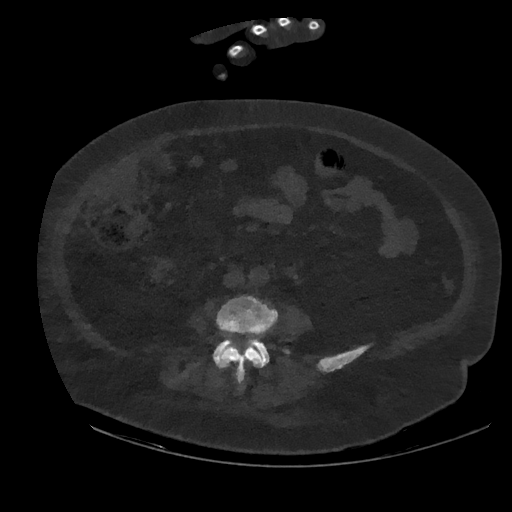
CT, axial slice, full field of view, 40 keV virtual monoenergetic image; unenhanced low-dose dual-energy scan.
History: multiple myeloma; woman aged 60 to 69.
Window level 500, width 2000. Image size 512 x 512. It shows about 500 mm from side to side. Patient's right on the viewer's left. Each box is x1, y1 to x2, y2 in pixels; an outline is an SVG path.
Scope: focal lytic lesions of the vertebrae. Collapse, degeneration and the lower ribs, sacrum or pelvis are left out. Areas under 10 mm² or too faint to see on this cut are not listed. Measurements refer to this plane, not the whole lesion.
Lumbar spine.
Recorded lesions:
No focal lytic lesion is marked on this image.